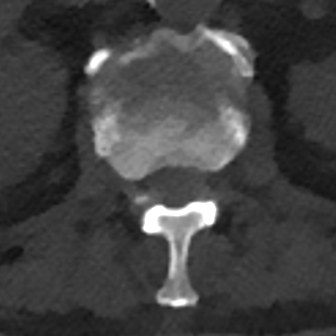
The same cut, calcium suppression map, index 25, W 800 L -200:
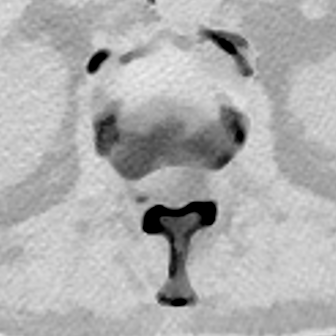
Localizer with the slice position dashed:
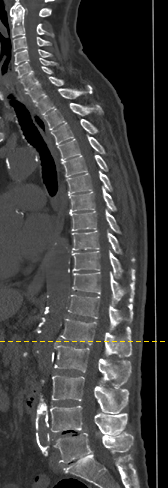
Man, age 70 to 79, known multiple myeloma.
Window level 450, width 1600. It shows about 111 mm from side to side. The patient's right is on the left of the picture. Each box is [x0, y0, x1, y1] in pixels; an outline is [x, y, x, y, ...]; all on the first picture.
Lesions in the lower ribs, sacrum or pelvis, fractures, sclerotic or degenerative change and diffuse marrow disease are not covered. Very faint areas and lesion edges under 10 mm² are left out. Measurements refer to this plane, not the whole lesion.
Top picture: axial CT slice, enlarged on the vertebra, virtual monoenergetic reconstruction at 40 keV; low-dose, no contrast.
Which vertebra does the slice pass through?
The slice cuts parts of L1 and L2.
The vertebra's cross-section is at [95, 109, 247, 305].
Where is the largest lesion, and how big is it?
No focal lytic lesion is marked on this image.